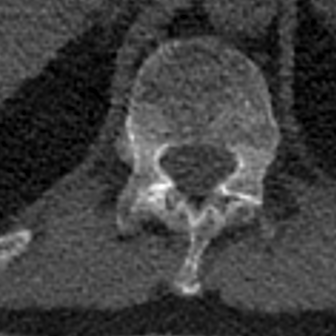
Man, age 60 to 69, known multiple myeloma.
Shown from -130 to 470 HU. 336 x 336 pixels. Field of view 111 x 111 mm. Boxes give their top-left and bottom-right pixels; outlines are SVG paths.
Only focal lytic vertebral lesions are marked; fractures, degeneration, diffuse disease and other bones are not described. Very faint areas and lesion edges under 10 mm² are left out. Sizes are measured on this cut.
Axial CT slice, enlarged on the vertebra, virtual monoenergetic reconstruction at 120 keV; low-dose technique without contrast.
Thoracic spine.
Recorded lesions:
No lytic lesion is recorded on this cut.